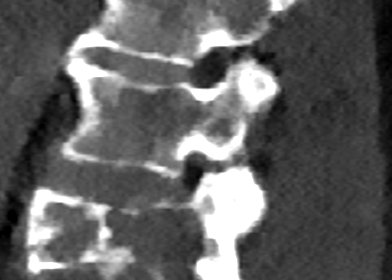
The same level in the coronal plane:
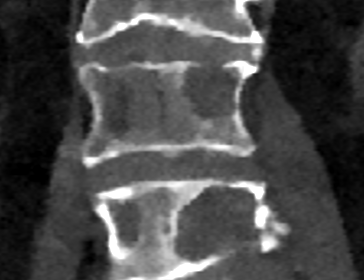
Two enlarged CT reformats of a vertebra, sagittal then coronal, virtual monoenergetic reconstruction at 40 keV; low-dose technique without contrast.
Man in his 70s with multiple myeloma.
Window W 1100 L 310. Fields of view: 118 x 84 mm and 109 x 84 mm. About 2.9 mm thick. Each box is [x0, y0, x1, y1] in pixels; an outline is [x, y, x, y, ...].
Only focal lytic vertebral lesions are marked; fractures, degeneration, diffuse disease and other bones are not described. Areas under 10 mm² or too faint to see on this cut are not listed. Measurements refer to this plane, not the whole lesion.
Thoracic and lumbar spine.
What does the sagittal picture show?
| Label | Size on this cut | Position |
|---|---|---|
| focal osteolytic lesion | 9 by 5 mm | outline [164, 6, 183, 6, 185, 9, 178, 21, 161, 21, 158, 18, 161, 14, 160, 8] |
| focal osteolytic lesion | 23 by 19 mm | outline [168, 89, 176, 96, 170, 101, 171, 108, 181, 114, 191, 108, 202, 114, 192, 123, 179, 120, 170, 135, 162, 135, 158, 131, 149, 152, 146, 147, 148, 140, 141, 127, 138, 96, 129, 91, 156, 94] |
| focal osteolytic lesion | 23 by 18 mm | seen as 2 separate areas, of which the first was measured, outline [116, 207, 132, 216, 139, 215, 145, 209, 168, 207, 179, 213, 179, 221, 163, 240, 159, 263, 138, 267, 130, 246, 116, 246, 110, 242, 112, 230, 106, 225, 106, 215] and outline [51, 205, 78, 207, 86, 220, 95, 223, 95, 236, 85, 244, 75, 259, 60, 261, 53, 257, 47, 248, 63, 231, 63, 224, 47, 214] |
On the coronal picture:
| Finding | Size | Location |
|---|---|---|
| focal osteolytic lesion | 16 by 9 mm | outline [119, 84, 132, 92, 128, 98, 127, 131, 116, 138, 106, 127, 102, 107, 106, 96, 116, 91] |
| focal osteolytic lesion | 17 by 15 mm | outline [214, 67, 228, 72, 235, 84, 231, 92, 231, 103, 225, 112, 204, 118, 197, 113, 196, 104, 184, 93, 184, 86, 187, 82, 187, 72, 191, 69, 209, 70] |
| focal osteolytic lesion | 13 by 8 mm | outline [127, 201, 136, 203, 140, 214, 137, 239, 130, 244, 126, 244, 119, 237, 119, 227, 113, 210, 117, 203] |
| focal osteolytic lesion | 29 by 20 mm | outline [208, 187, 243, 189, 252, 194, 256, 204, 251, 226, 258, 234, 250, 242, 221, 242, 207, 255, 191, 260, 177, 252, 180, 228, 189, 220, 184, 208] |
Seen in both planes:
The lesion at [129, 89, 202, 152] (sagittal) is the one at [184, 67, 235, 118] (coronal): 22 mm front to back, 15 mm side to side, 19 mm tall.